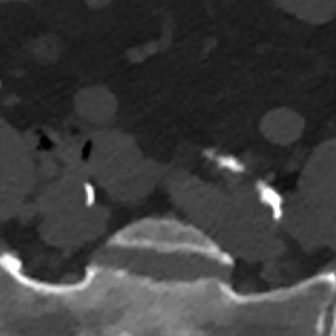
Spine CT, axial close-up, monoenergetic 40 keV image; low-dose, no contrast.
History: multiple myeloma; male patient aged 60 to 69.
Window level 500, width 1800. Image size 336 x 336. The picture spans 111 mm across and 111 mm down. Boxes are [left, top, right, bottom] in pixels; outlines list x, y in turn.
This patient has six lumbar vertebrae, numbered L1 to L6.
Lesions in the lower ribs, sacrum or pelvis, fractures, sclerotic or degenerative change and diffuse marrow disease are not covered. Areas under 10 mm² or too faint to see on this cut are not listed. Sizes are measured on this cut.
Region: lumbar spine.
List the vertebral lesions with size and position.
No lytic lesion was outlined on this cut.